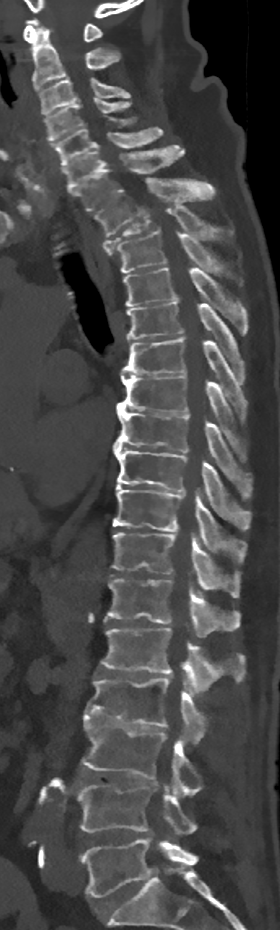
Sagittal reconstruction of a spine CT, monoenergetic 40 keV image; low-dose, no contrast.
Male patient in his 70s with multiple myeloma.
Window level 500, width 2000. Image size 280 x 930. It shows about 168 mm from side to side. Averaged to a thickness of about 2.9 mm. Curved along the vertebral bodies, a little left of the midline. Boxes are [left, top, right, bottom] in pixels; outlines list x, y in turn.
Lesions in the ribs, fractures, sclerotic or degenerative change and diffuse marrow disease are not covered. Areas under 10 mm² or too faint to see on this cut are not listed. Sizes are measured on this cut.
The image shows C1 to L5.
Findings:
- Focal lytic lesion, 1.2 x 0.8 cm, at [66, 136, 81, 152].
- Focal lytic lesion, 0.5 x 0.5 cm, at [74, 169, 81, 176].
- Focal lytic lesion, 1.3 x 0.6 cm, seen as 2 separate areas, of which the first was measured, [132, 417, 143, 437] and [154, 421, 162, 436].
- Focal lytic lesion, 1.3 x 0.8 cm, at [126, 455, 139, 474].
- Focal lytic lesion, 0.6 x 0.5 cm, at [152, 686, 160, 694].
- Focal lytic lesion, 1.4 x 0.8 cm, at [181, 767, 196, 787].